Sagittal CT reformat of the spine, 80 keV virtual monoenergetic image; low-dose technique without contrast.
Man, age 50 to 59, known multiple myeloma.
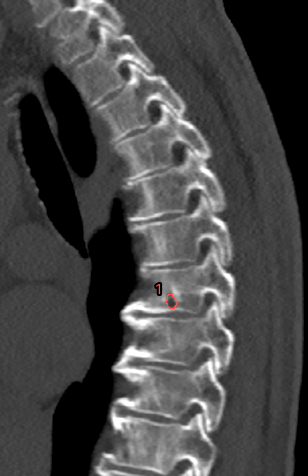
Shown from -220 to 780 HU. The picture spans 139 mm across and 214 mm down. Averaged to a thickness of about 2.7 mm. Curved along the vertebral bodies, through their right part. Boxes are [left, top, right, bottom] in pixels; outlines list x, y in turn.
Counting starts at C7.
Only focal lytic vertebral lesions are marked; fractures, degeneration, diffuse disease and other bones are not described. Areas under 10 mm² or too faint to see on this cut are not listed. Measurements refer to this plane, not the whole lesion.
The image shows C7 to T11.
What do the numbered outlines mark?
1. Lytic lesion, 6 by 4 mm, at [167, 295, 175, 307].